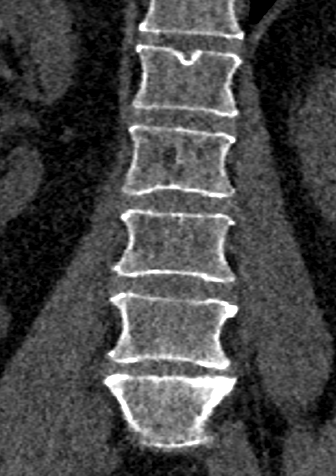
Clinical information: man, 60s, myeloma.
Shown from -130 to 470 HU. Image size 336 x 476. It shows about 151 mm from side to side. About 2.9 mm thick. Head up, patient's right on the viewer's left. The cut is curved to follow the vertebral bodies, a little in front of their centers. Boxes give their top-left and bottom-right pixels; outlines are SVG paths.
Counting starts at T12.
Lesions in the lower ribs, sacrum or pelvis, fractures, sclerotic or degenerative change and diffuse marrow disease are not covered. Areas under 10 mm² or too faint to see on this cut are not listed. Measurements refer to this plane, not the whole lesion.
Coronal reconstruction of a spine CT, conventional image; non-contrast, dual-layer spectral CT.
Vertebrae in view: T12 to L5.
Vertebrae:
T12: x1=139 y1=0 x2=242 y2=38; L1: x1=133 y1=44 x2=240 y2=116; L2: x1=122 y1=125 x2=234 y2=196; L3: x1=113 y1=209 x2=234 y2=281; L4: x1=109 y1=292 x2=236 y2=368; L5: x1=105 y1=374 x2=235 y2=448
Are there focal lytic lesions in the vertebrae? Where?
Osteolytic lesion, 10 x 6 mm, at x1=163 y1=148 x2=175 y2=166.